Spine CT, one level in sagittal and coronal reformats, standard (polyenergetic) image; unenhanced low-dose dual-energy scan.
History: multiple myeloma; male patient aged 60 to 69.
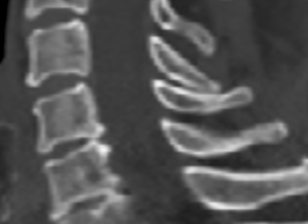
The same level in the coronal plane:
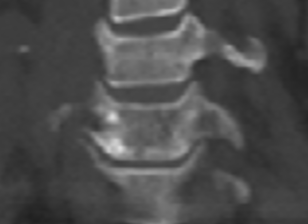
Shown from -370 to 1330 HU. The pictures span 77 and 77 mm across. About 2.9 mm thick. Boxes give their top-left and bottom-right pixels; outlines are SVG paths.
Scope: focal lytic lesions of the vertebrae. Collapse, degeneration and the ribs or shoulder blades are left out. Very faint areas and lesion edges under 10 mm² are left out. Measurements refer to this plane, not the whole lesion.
Region: cervical spine.
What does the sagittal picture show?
No lytic lesion is recorded on this cut.
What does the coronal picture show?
No lytic lesion is recorded on this cut.